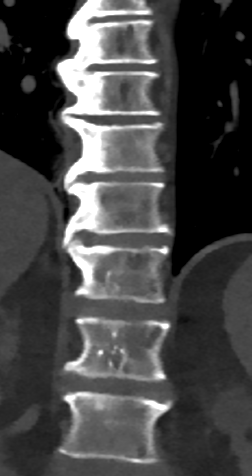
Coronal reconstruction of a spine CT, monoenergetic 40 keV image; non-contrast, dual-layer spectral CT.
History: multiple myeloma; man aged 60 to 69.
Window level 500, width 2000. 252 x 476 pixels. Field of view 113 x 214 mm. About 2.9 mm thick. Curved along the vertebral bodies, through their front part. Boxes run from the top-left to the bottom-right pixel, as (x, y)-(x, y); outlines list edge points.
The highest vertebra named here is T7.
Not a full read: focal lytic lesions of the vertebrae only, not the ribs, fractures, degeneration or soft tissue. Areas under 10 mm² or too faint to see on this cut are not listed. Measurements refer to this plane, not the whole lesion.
Levels shown: T7 to L2.
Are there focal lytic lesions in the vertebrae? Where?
14 mm lytic lesion, at (116, 25)-(137, 54). 12 mm lytic lesion, at (112, 83)-(130, 106). Lytic lesion, 9 mm, at (128, 254)-(147, 268). 9 mm lytic lesion, at (105, 353)-(119, 368).
In all, four lytic lesions on this image. The largest measures 14 mm.